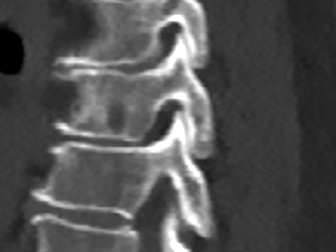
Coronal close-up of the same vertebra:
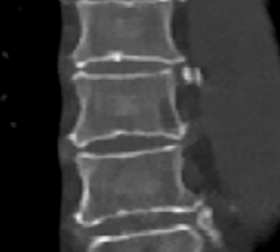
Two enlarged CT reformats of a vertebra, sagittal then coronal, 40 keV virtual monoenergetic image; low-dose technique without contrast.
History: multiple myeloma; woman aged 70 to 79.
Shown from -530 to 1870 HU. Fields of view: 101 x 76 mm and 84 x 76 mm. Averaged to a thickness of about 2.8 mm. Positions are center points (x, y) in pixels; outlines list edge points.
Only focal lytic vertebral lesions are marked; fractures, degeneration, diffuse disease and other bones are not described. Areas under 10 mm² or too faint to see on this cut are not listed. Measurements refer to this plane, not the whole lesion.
The pictures show the thoracic spine.
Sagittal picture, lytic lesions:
9 x 4 mm osteolytic lesion, at center (115, 115).
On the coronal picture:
9 x 5 mm osteolytic lesion, at center (168, 114).
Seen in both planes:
The lesion at center (115, 115) (sagittal) is the one at center (168, 114) (coronal): 4 mm front to back, 5 mm side to side, 9 mm tall.